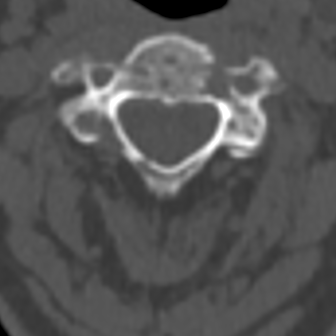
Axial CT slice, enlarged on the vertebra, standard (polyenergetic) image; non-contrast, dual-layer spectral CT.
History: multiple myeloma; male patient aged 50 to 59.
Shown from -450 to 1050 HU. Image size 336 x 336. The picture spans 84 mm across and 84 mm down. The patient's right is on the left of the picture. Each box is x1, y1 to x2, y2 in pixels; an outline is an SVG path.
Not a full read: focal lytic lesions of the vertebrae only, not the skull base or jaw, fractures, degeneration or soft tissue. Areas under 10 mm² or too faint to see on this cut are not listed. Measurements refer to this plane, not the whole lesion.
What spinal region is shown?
Region: cervical spine.
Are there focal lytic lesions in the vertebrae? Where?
- 9 mm osteolytic lesion, at x1=204 y1=64 x2=229 y2=98.